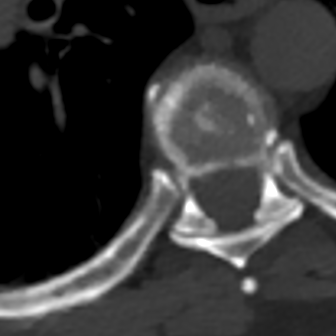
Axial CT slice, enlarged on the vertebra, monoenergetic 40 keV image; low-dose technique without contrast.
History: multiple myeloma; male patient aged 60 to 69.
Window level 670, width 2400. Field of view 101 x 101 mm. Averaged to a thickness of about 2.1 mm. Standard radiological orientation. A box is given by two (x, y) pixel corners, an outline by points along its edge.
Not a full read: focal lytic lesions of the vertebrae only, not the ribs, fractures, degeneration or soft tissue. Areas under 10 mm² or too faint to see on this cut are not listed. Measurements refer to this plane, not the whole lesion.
Region: thoracic spine.
Spine lesions on this image:
No focal lytic lesion is marked on this image.